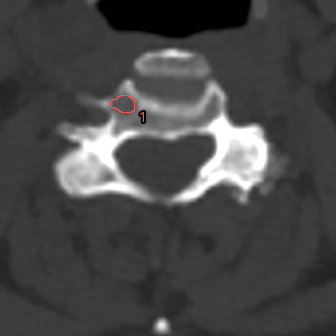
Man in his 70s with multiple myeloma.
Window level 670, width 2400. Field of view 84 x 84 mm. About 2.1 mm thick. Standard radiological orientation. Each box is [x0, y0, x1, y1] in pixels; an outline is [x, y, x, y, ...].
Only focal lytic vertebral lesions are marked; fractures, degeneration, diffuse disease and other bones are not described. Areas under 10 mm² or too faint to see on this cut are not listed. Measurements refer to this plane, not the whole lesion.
Axial CT of the spine, zoomed in, virtual monoenergetic reconstruction at 40 keV; low-dose technique without contrast.
Region: cervical spine.
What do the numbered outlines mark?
1. Osteolytic lesion, 6 mm, at [111, 96, 133, 111].